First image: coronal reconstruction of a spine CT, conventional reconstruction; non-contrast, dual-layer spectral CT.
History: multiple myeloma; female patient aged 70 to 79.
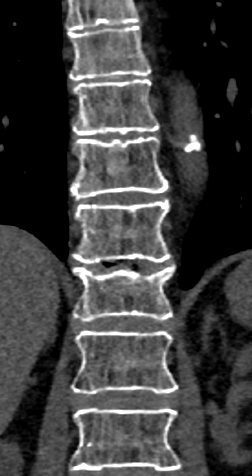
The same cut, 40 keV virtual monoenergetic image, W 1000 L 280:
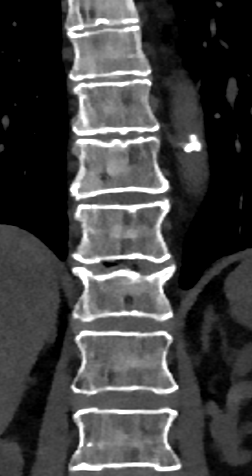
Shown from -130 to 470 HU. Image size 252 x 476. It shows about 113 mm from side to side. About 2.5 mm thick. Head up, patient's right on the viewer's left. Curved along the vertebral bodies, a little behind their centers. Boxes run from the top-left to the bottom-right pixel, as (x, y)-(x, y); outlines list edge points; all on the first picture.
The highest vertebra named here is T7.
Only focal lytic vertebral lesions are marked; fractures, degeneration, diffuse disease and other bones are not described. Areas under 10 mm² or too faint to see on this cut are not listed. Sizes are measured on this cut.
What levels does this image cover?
Levels shown: T7 to L2.
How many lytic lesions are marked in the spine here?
Six focal osteolytic lesions.
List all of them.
- Focal osteolytic lesion, 0.6 x 0.2 cm, seen as 2 separate areas, of which the first was measured, (79, 8)-(86, 19) and (89, 9)-(95, 17).
- Focal osteolytic lesion, 0.5 x 0.3 cm, at (123, 95)-(130, 106).
- Focal osteolytic lesion, 1.0 x 0.6 cm, at (128, 145)-(141, 165).
- Focal osteolytic lesion, 0.7 x 0.5 cm, at (122, 213)-(132, 227).
- Focal osteolytic lesion, 0.5 x 0.4 cm, at (76, 380)-(86, 388).
- Focal osteolytic lesion, 0.5 x 0.4 cm, at (131, 449)-(139, 457).